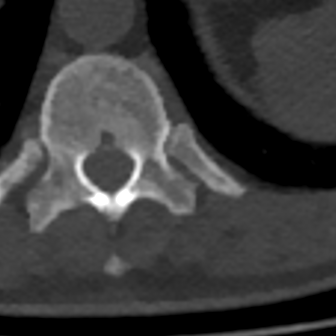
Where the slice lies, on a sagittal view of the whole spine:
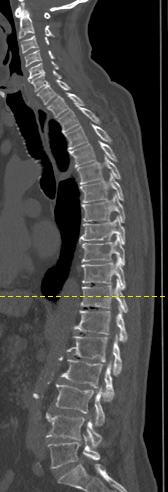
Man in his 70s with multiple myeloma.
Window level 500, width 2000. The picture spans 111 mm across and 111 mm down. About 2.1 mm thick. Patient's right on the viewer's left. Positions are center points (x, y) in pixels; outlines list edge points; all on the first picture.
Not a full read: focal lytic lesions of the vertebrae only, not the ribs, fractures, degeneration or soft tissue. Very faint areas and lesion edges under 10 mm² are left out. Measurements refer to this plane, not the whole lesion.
First image: transverse CT image centered on the spine, virtual monoenergetic reconstruction at 40 keV; unenhanced low-dose dual-energy scan.
The slice passes through T11.
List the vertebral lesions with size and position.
No focal lytic lesion is marked on this image.